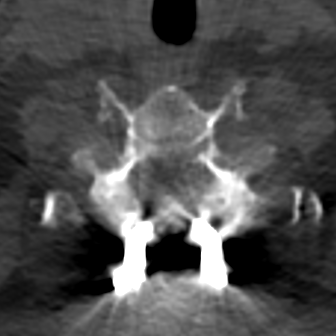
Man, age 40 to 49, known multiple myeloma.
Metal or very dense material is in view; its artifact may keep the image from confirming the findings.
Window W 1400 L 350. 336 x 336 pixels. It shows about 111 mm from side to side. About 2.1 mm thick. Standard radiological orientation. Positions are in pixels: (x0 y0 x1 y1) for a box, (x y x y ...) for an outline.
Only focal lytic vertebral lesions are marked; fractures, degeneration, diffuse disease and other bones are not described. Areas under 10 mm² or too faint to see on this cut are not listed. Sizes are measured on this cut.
Axial CT of the spine, zoomed in, conventional reconstruction; non-contrast, dual-layer spectral CT.
The slice lies in the cervical and thoracic spine.
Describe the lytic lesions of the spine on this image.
No lytic lesion is recorded on this cut.